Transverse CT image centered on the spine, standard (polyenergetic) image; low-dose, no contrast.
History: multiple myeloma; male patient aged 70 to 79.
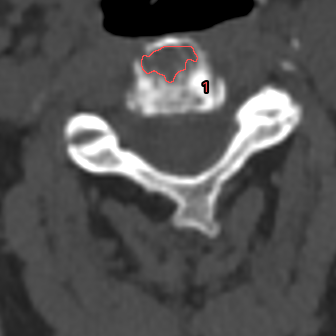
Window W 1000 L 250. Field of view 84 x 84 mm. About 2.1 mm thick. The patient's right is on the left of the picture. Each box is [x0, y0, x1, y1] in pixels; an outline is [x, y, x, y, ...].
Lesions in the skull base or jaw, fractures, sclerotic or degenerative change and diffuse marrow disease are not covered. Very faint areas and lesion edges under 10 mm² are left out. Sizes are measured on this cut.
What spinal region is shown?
Cervical spine.
Levels in the slice: C3 and C4.
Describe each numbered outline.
1. 14 mm osteolytic lesion, outline [164, 47, 190, 47, 196, 57, 195, 60, 187, 58, 184, 68, 178, 70, 170, 81, 154, 69, 147, 72, 142, 65, 144, 56, 149, 57].